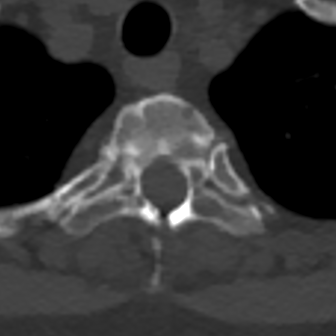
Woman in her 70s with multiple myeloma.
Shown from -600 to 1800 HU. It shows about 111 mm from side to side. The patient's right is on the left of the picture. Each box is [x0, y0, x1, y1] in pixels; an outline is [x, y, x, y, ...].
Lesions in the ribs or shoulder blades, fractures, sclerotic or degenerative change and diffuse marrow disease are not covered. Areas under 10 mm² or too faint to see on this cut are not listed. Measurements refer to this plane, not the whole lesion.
Axial CT of the spine, zoomed in, virtual monoenergetic reconstruction at 40 keV; non-contrast, dual-layer spectral CT.
The slice lies in the thoracic spine.
The slice cuts parts of T2 and T3.
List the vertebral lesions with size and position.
9 x 6 mm focal lytic lesion, at [193, 199, 219, 216].
Total: one focal lytic lesion.